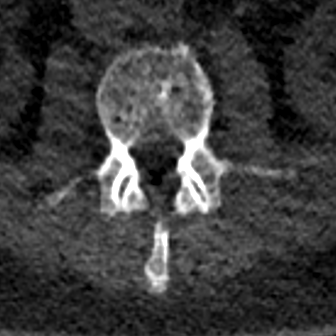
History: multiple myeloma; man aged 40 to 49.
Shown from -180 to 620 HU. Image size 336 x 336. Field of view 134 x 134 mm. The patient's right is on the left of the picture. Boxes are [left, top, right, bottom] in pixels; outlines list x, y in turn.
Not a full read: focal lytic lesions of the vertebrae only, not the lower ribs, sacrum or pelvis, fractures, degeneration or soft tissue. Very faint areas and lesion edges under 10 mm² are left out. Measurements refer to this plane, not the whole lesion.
Axial CT slice, enlarged on the vertebra, conventional reconstruction; low-dose technique without contrast.
Lumbar spine.
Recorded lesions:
Focal osteolytic lesion, 16 x 10 mm, seen as 2 separate areas, of which the first was measured, [170, 87, 202, 122] and [179, 63, 192, 86].